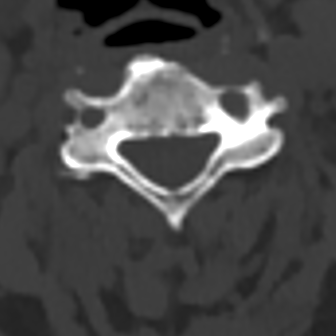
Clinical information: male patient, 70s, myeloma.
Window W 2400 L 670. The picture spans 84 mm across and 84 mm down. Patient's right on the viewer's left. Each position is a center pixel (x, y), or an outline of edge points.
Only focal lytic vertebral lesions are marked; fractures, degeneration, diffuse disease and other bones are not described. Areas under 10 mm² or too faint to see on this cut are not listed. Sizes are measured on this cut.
Axial CT slice, enlarged on the vertebra, 40 keV virtual monoenergetic image; unenhanced low-dose dual-energy scan.
Cervical spine.
The slice passes through C4.
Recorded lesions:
No lytic lesion is recorded on this cut.